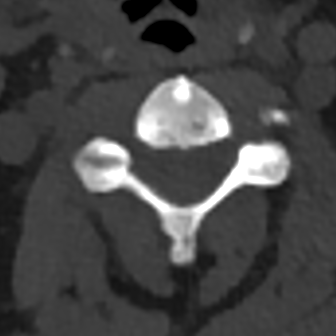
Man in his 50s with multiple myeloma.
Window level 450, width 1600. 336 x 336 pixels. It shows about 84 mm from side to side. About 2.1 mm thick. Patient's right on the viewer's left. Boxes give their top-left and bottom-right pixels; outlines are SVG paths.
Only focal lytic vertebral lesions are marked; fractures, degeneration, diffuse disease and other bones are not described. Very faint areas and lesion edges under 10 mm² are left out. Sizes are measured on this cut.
Transverse CT image centered on the spine, monoenergetic 40 keV image; non-contrast, dual-layer spectral CT.
Cervical spine.
Vertebra: x1=75 y1=79 x2=289 y2=265.
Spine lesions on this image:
No focal lytic lesion is marked on this image.